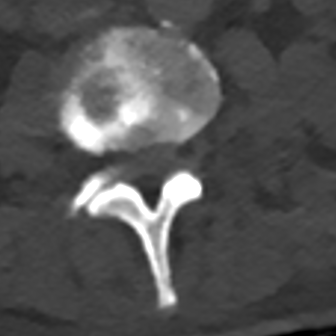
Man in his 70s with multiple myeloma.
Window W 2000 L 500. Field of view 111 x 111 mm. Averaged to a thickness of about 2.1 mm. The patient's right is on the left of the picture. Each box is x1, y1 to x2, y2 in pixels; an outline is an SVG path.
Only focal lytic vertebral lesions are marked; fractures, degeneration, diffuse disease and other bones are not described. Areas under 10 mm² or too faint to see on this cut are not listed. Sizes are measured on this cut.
Axial CT of the spine, zoomed in, virtual monoenergetic reconstruction at 40 keV; unenhanced low-dose dual-energy scan.
Lumbar spine.
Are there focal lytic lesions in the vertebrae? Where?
No lytic lesion was outlined on this cut.